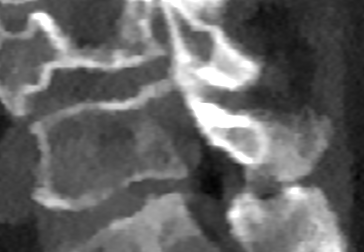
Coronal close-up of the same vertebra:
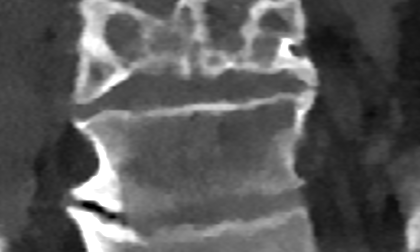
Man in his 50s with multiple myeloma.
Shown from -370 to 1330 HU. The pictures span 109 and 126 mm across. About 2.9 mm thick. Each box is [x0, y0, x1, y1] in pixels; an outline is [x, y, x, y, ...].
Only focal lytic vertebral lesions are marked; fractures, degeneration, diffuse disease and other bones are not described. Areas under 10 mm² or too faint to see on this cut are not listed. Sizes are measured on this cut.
Two enlarged CT reformats of a vertebra, sagittal then coronal, 40 keV virtual monoenergetic image; non-contrast, dual-layer spectral CT.
The pictures show the lumbar spine.
The pictures are centered on L5. Neighbors in view: L3 and L4.
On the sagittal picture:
| Finding | Size | Location |
|---|---|---|
| lytic lesion | 13 by 6 mm | outline [184, 25, 189, 26, 192, 31, 203, 31, 209, 35, 212, 47, 208, 60, 200, 57, 196, 43, 184, 35, 181, 29] |
| lytic lesion | 10 by 7 mm | outline [113, 122, 131, 131, 131, 137, 123, 144, 117, 141, 103, 142, 99, 138, 100, 134, 109, 133, 109, 127] |
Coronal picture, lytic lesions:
| Finding | Size | Location |
|---|---|---|
| lytic lesion | 16 by 13 mm | seen as 3 separate areas, of which the first was measured, outline [186, 12, 193, 21, 192, 29, 187, 35, 199, 46, 197, 59, 194, 61, 188, 50, 182, 53, 165, 49, 153, 51, 151, 47, 160, 39, 159, 34, 183, 32, 177, 21], outline [117, 16, 137, 21, 137, 36, 123, 51, 114, 49, 106, 40, 106, 23] and [93, 65, 101, 79] |
| lytic lesion | 8 by 6 mm | outline [261, 36, 272, 36, 277, 39, 273, 55, 255, 55, 252, 44] |
| lytic lesion | 9 by 6 mm | outline [271, 10, 286, 20, 286, 27, 272, 29, 259, 24, 262, 17] |
| lytic lesion | 7 by 5 mm | [217, 122, 236, 143] |
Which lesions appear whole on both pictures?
The lesion at [99, 122, 131, 144] (sagittal) is the one at [217, 122, 236, 143] (coronal): 10 mm front to back, 6 mm side to side, 7 mm tall.